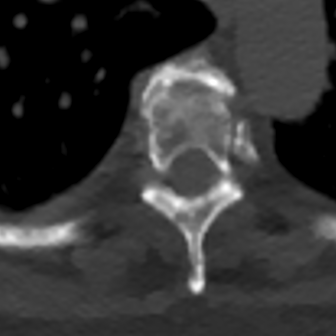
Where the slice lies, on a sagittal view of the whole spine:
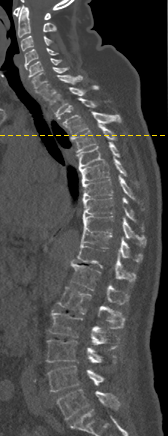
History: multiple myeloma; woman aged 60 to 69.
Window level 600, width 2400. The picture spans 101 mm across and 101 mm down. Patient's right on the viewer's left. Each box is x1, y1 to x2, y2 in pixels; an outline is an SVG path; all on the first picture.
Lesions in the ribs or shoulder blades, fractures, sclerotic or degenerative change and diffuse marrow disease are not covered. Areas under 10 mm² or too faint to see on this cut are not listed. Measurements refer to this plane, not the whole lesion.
Top picture: spine CT, axial close-up, 40 keV virtual monoenergetic image; low-dose, no contrast.
The slice cuts parts of T3 and T4.
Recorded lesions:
| Label | Size on this cut | Position |
|---|---|---|
| osteolytic lesion | 1.0 x 0.5 cm | outline M179 123L187 129V136L176 144L170 153H164L159 144L172 136V127Z |
| osteolytic lesion | 0.6 x 0.3 cm | x1=209 y1=136 x2=223 y2=153 |